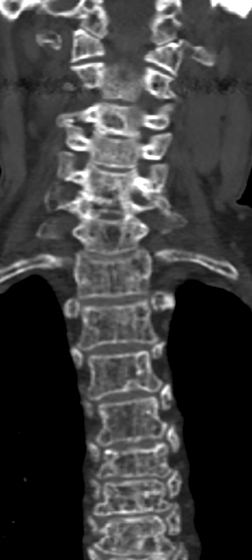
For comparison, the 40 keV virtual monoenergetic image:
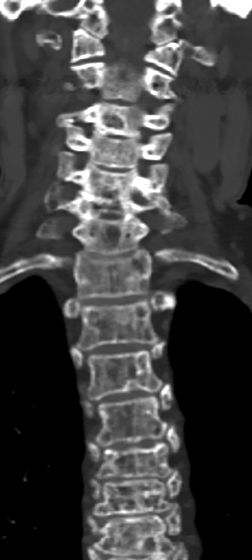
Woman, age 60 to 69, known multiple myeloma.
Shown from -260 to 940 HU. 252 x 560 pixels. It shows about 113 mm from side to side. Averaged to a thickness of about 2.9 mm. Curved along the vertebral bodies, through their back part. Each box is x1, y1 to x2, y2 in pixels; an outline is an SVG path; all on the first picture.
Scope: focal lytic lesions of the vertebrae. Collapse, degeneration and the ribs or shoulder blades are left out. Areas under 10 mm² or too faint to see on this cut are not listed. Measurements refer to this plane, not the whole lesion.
Top picture: coronal CT reformat of the spine, conventional reconstruction; low-dose technique without contrast.
The image shows C1 to T7.
Spine lesions on this image:
Lytic lesion, 7 x 4 mm, at x1=108 y1=119 x2=122 y2=127. 5 x 2 mm lytic lesion, at x1=102 y1=192 x2=113 y2=197. 11 x 8 mm lytic lesion, at x1=102 y1=227 x2=120 y2=249. Lytic lesion, 9 x 6 mm, at x1=97 y1=320 x2=109 y2=339. Lytic lesion, 13 x 10 mm, outline M111 360H121L123 363L130 361L135 369V374L132 377L127 378V367L123 365L118 369L116 378L113 381L108 377V369L115 364Z. 12 x 7 mm lytic lesion, at x1=117 y1=409 x2=132 y2=435. 6 x 3 mm lytic lesion, at x1=117 y1=456 x2=129 y2=463. 4 x 2 mm lytic lesion, at x1=119 y1=487 x2=128 y2=492. Lytic lesion, 5 x 4 mm, at x1=145 y1=540 x2=154 y2=549.
In all, nine lytic lesions on this image.